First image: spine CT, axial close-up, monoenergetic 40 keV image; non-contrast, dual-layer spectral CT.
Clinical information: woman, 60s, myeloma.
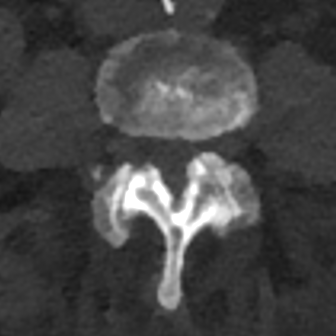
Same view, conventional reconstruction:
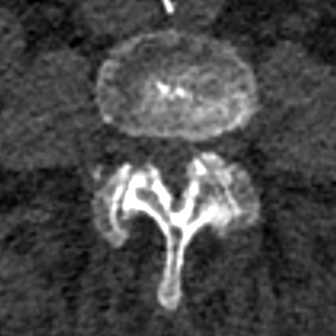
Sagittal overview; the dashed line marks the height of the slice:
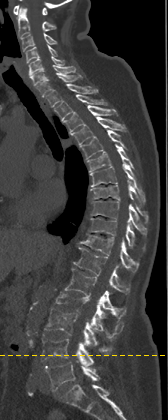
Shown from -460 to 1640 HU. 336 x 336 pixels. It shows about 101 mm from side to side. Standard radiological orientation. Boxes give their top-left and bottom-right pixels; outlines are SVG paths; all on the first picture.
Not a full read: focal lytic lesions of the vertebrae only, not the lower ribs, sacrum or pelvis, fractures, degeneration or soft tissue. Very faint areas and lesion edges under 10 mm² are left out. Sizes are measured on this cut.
The slice cuts parts of L4 and L5.
Vertebra: x1=94 y1=31 x2=256 y2=308.
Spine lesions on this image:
No focal lytic lesion is marked on this image.